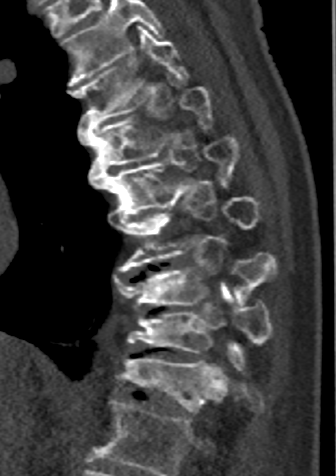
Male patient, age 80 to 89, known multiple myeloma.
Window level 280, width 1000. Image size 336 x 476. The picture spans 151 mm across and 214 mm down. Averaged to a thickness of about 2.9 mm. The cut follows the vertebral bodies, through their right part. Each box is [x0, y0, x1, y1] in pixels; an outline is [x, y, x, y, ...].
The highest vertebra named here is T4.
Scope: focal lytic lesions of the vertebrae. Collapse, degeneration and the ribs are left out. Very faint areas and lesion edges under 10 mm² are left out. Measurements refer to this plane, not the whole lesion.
Sagittal reconstruction of a spine CT, standard (polyenergetic) image; low-dose, no contrast.
The image shows T4 to L1.
Lesions:
Focal osteolytic lesion, partly shown, at [69, 0, 89, 16]; attenuation near 50 HU. Focal osteolytic lesion, 8 by 4 mm, at [123, 148, 140, 157]. 5 by 4 mm focal osteolytic lesion, at [156, 195, 166, 203]. Focal osteolytic lesion, 5 by 3 mm, at [182, 392, 192, 399]. 6 by 4 mm focal osteolytic lesion, at [143, 440, 151, 451].
In all, five focal osteolytic lesions on this image.